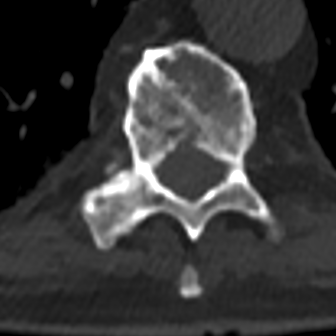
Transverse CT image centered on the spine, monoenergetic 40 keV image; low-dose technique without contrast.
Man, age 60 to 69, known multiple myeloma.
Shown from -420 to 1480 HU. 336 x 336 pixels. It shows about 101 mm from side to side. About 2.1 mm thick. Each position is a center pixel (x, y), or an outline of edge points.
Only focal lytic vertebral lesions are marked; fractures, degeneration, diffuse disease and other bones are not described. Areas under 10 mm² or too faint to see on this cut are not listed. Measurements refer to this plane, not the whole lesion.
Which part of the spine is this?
Region: thoracic spine.
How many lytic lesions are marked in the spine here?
One osteolytic lesion.
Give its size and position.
- 23 mm osteolytic lesion, outline (183, 51) (205, 60) (209, 66) (219, 67) (225, 73) (222, 99) (219, 93) (208, 91) (199, 79) (192, 78) (189, 70) (181, 74) (179, 81) (175, 81) (156, 65) (157, 60) (176, 63).